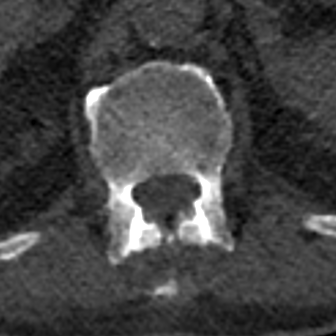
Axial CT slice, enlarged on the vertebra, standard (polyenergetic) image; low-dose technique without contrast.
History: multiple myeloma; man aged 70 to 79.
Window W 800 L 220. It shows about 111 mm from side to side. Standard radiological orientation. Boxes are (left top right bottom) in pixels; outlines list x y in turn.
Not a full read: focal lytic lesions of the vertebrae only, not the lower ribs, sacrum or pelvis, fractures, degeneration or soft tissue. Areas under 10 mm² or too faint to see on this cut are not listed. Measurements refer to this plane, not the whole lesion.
The slice lies in the thoracic and lumbar spine.
Levels in the slice: T12 and L1.
Findings:
No focal lytic lesion is marked on this image.